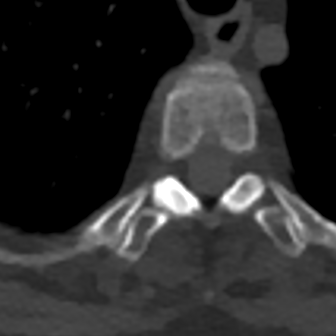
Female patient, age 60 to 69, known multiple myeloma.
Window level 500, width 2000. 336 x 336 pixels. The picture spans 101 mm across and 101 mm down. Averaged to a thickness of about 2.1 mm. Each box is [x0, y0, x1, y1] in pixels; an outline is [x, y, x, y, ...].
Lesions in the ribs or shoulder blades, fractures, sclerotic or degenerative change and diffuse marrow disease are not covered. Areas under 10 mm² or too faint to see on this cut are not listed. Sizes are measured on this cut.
Axial CT of the spine, zoomed in, virtual monoenergetic reconstruction at 40 keV; low-dose, no contrast.
Thoracic spine.
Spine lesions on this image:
No lytic lesion was outlined on this cut.